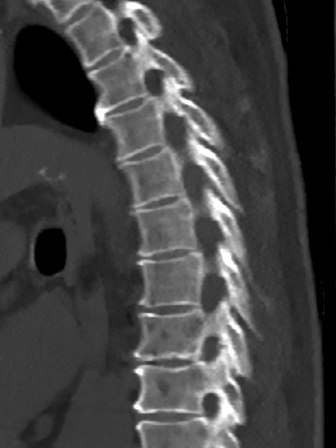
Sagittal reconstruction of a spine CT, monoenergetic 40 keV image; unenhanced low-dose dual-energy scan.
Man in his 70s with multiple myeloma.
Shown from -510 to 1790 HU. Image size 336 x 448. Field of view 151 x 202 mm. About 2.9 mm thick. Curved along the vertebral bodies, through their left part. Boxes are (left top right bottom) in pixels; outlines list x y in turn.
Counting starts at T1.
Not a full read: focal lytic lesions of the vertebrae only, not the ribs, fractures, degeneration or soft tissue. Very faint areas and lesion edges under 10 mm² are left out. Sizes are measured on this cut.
The image shows T1 to T10.
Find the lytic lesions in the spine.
- Partly shown lytic lesion, at (52 0 63 10).
- 8 mm lytic lesion, at (156 380 169 394).